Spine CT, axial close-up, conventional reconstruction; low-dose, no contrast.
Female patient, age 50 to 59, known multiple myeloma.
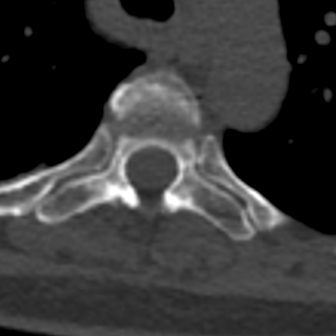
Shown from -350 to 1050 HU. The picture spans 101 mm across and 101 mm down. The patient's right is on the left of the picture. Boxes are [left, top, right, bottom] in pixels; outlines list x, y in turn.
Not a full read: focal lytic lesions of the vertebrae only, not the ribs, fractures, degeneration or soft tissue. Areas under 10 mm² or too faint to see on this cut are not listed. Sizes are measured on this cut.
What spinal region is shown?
Region: thoracic spine.
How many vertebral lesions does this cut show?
No focal lytic lesion is marked on this image.